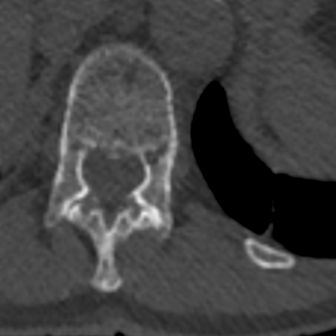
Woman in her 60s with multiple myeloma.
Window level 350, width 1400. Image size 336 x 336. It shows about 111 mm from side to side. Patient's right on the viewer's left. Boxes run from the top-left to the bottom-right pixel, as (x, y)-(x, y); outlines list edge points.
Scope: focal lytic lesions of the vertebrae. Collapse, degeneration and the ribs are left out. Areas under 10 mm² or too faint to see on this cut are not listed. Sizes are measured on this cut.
Axial CT of the spine, zoomed in, conventional image; non-contrast, dual-layer spectral CT.
The slice lies in the thoracic spine.
Vertebra: (46, 43)-(178, 237).
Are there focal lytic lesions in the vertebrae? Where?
7 mm lytic lesion, at (97, 67)-(116, 80). Lytic lesion, 7 mm, at (123, 64)-(136, 84). Lytic lesion, 7 mm, at (147, 147)-(163, 164).
In all, three lytic lesions on this image.